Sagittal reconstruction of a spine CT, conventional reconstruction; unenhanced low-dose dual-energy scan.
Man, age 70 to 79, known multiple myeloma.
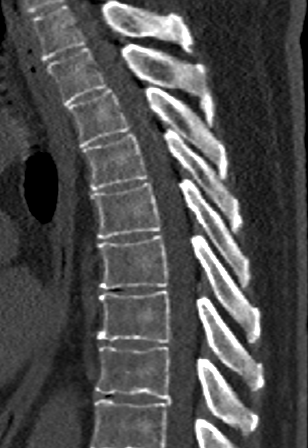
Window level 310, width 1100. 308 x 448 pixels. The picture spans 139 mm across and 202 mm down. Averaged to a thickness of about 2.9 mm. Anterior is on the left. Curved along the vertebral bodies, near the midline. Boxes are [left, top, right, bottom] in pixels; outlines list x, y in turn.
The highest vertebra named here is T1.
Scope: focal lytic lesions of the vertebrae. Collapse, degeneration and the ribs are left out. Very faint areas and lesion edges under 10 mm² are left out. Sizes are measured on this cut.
Vertebrae in view: T1 to T10.
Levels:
T1: [23, 0, 63, 12]
T2: [34, 0, 191, 59]
T3: [47, 45, 213, 123]
T4: [69, 87, 226, 178]
T5: [83, 129, 241, 230]
T6: [91, 179, 248, 286]
T7: [97, 236, 259, 341]
T8: [97, 292, 263, 390]
T9: [95, 348, 257, 432]
T10: [90, 401, 233, 447]
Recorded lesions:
No lytic lesion was outlined on this cut.